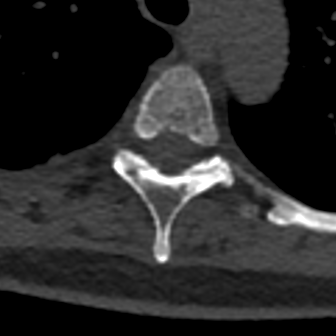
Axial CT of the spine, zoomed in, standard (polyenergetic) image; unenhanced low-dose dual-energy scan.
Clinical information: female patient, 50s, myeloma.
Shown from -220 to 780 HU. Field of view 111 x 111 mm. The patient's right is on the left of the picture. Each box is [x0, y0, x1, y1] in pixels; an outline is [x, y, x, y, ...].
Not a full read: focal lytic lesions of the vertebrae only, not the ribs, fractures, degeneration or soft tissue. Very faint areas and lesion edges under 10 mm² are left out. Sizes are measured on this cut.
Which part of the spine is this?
Region: thoracic spine.
The vertebra's cross-section is at [115, 65, 231, 262].
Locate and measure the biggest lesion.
Focal lytic lesion, 11 x 9 mm, at [148, 191, 178, 220].